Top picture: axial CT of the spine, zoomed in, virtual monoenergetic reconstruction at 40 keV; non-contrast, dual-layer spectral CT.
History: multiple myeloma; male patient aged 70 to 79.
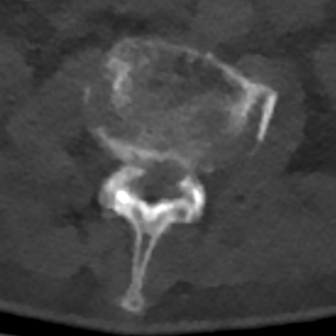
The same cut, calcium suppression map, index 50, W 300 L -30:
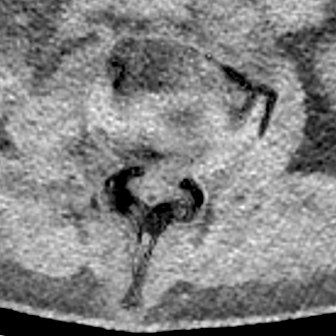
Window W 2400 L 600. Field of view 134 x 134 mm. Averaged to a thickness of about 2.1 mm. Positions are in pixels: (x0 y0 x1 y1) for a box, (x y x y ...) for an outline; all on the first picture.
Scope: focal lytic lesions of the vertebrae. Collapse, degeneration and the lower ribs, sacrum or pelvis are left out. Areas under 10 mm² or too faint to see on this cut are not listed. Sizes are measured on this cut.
The slice lies in the lumbar spine.
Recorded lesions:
[{"label": "osteolytic lesion", "size": "19 x 9 mm", "location": "seen as 2 separate areas, of which the first was measured, outline (196 60 199 60 199 64 203 69 219 70 219 75 231 87 231 92 227 92 217 84 210 88 204 88 200 81 204 72 197 71 193 67 193 63) and (174 55 187 76)"}]